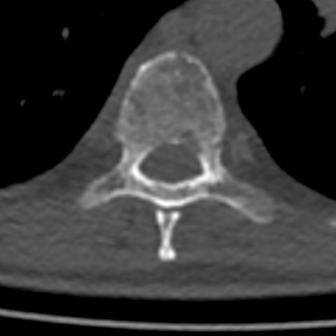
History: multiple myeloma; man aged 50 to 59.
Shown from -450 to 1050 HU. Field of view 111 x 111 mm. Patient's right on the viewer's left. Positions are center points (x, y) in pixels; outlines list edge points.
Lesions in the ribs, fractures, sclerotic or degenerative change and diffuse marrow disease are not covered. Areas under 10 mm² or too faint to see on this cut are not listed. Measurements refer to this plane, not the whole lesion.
Transverse CT image centered on the spine, standard (polyenergetic) image; low-dose, no contrast.
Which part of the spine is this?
The slice lies in the thoracic spine.
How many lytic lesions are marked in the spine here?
Two osteolytic lesions.
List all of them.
Osteolytic lesion, 6 by 4 mm, at center (181, 88).
Osteolytic lesion, 6 by 4 mm, at center (188, 137).